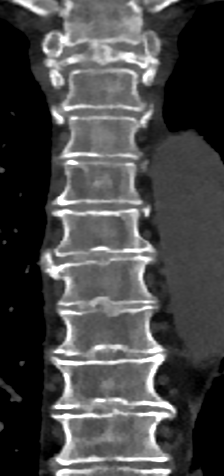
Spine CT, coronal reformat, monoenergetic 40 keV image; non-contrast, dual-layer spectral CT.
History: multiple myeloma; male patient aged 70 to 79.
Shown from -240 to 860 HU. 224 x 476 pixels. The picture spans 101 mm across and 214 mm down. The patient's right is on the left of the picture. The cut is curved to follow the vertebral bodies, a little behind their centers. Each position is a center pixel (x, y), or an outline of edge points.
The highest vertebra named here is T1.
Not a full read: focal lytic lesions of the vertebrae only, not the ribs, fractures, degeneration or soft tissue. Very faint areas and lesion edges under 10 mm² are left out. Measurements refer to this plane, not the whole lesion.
The image shows T1 to T11.
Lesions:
14 x 6 mm lytic lesion, at center (78, 182). Lytic lesion, 12 x 6 mm, at center (121, 329).
In all, two lytic lesions on this image. The largest measures 14 x 6 mm.